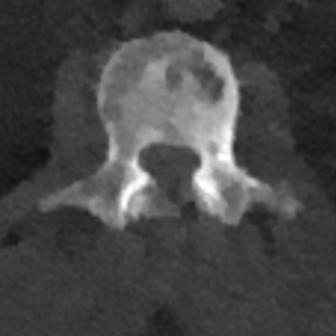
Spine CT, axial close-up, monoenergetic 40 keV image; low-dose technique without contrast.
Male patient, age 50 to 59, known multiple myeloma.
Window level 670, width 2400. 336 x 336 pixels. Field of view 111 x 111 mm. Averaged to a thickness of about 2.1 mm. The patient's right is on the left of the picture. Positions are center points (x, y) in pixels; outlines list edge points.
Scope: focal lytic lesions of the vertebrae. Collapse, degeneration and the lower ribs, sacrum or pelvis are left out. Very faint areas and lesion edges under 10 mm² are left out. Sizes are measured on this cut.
The slice lies in the lumbar spine.
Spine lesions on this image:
- Lytic lesion, 8 x 4 mm, at center (172, 77).
- Lytic lesion, 16 x 6 mm, outline (196, 54) (200, 55) (197, 66) (199, 68) (208, 66) (215, 78) (223, 84) (220, 94) (215, 99) (201, 84) (201, 79) (189, 68) (195, 63).